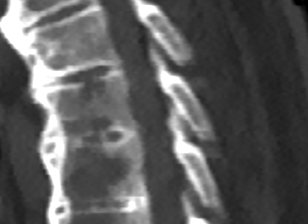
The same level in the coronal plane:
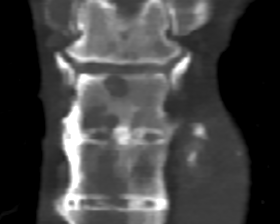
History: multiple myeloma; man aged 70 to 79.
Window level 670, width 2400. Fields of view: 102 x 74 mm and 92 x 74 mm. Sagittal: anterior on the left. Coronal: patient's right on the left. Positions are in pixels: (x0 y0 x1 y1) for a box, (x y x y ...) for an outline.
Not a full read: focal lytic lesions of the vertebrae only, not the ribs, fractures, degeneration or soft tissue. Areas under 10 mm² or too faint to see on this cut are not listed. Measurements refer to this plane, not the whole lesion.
Spine CT, one level in sagittal and coronal reformats, 40 keV virtual monoenergetic image; low-dose technique without contrast.
Thoracic spine.
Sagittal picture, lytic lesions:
[{"label": "focal osteolytic lesion", "size": "partly visible", "location": "(28 0 43 10)"},
{"label": "focal osteolytic lesion", "size": "10 by 6 mm", "location": "seen as 2 separate areas, of which the first was measured, (79 80 104 101) and (91 117 110 132)"},
{"label": "focal osteolytic lesion", "size": "21 by 14 mm", "location": "(64 155 125 199)"},
{"label": "focal osteolytic lesion", "size": "partly visible", "location": "(73 213 116 223)"}]
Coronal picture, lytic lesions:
[{"label": "focal osteolytic lesion", "size": "12 by 8 mm", "location": "seen as 2 separate areas, of which the first was measured, (84 106 118 130) and (104 76 127 96)"},
{"label": "focal osteolytic lesion", "size": "15 by 13 mm", "location": "seen as 2 separate areas, of which the first was measured, (86 152 127 196) and (134 157 153 182)"},
{"label": "focal osteolytic lesion", "size": "partly visible", "location": "(84 210 127 223)"}]